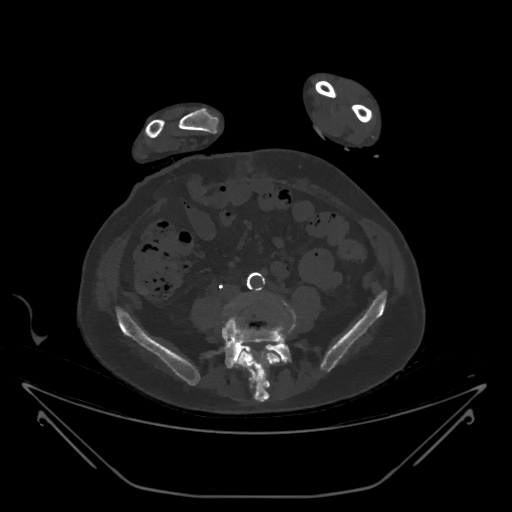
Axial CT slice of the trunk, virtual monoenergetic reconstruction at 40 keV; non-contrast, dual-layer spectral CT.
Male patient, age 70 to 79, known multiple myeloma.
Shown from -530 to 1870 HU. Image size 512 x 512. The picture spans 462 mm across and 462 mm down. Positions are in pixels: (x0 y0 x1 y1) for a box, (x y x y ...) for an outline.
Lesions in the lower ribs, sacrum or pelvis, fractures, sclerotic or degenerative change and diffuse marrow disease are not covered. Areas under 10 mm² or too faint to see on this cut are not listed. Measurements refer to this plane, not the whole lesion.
The slice lies in the lumbar spine.
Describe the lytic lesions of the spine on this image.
No lytic lesion was outlined on this cut.